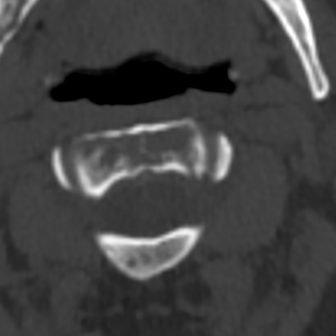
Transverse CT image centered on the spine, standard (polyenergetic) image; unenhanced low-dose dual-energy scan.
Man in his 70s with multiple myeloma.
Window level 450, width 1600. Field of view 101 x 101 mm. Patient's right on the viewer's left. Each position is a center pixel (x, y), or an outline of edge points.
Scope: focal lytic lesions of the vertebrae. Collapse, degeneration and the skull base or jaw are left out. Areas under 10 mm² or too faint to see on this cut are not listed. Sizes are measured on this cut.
Levels in the slice: C1 and C2.
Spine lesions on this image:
[{"label": "focal lytic lesion", "size": "25 by 10 mm", "location": "outline (175, 127) (184, 128) (187, 132) (184, 148) (164, 149) (158, 155) (157, 162) (134, 164) (129, 154) (125, 152) (118, 153) (114, 159) (107, 157) (108, 150) (120, 147) (125, 137) (138, 138) (139, 151) (144, 153) (148, 134) (168, 131)", "density": "about 70 HU inside"}]